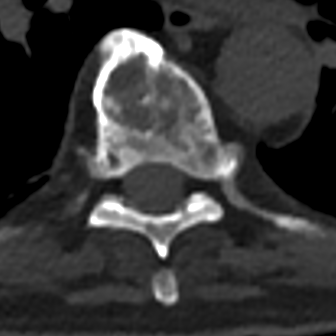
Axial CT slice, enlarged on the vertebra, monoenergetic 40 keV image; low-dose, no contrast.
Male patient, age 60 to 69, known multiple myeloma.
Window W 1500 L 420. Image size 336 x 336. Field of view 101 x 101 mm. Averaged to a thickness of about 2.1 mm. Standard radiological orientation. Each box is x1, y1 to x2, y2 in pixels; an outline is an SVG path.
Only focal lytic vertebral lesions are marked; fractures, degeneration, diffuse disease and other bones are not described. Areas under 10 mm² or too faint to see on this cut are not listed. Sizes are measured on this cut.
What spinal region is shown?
Region: thoracic spine.
Levels in the slice: T7 and T8.
T8 lies at x1=91 y1=32 x2=223 y2=255.
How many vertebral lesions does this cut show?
One focal lytic lesion.
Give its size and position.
2.2 x 1.4 cm focal lytic lesion, in 4 parts (size of the first), outline M137 55H141L145 60V77L139 81L136 88L142 94L139 105L144 107L151 117L150 128H137L131 122L114 118L108 111L117 113L120 109L111 96L104 95V88L111 74L119 66L127 65Z, outline M160 71H167L190 88L197 108L193 118L185 114L177 90L174 89L165 96L156 92V75Z, outline M169 107L177 108L173 140L159 130V118L163 110Z and x1=201 y1=146 x2=215 y2=161.